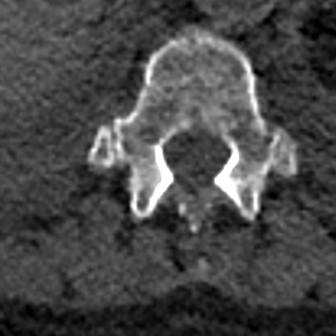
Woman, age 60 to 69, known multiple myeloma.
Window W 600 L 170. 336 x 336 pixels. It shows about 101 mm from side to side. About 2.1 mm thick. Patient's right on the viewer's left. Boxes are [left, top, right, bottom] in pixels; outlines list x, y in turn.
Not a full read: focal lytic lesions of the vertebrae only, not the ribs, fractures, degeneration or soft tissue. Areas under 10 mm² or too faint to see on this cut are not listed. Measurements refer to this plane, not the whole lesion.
Transverse CT image centered on the spine, conventional image; unenhanced low-dose dual-energy scan.
Region: thoracic spine.
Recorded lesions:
9 mm osteolytic lesion, at [231, 113, 250, 141].
In all, one osteolytic lesion on this image.